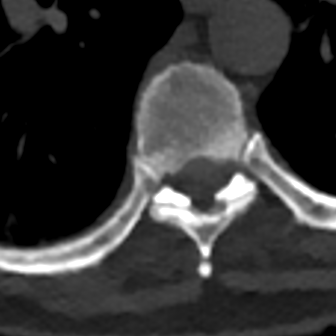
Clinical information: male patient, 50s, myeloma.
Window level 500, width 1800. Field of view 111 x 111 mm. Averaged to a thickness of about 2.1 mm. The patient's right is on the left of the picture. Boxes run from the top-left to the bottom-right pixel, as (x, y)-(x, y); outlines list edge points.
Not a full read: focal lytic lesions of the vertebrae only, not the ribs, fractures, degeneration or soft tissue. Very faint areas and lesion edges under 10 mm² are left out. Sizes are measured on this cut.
Axial CT of the spine, zoomed in, virtual monoenergetic reconstruction at 40 keV; non-contrast, dual-layer spectral CT.
Thoracic spine.
Levels in the slice: T7 and T8.
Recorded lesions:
No focal lytic lesion is marked on this image.